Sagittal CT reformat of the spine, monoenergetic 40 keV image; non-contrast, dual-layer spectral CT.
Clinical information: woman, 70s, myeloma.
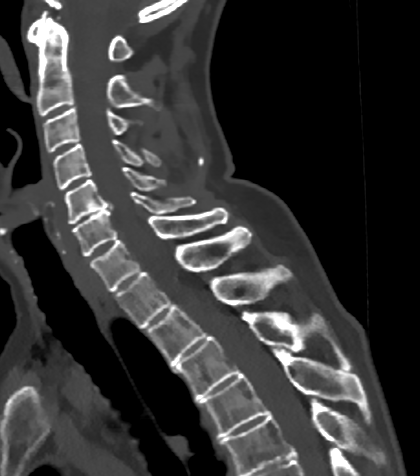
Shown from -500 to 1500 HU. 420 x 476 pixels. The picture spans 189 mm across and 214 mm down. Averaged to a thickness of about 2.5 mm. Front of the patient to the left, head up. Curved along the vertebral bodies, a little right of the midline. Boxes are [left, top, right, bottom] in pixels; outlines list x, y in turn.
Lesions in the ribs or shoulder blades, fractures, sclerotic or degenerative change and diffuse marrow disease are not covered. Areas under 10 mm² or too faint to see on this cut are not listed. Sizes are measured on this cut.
The image shows C1 to T6.
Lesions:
Focal lytic lesion, 6 x 5 mm, at [46, 73, 56, 86]. 7 x 5 mm focal lytic lesion, at [157, 325, 172, 337]. 7 x 4 mm focal lytic lesion, at [178, 317, 189, 327]. Focal lytic lesion, 12 x 5 mm, at [195, 358, 210, 381]. Focal lytic lesion, 18 x 6 mm, outline [256, 324, 266, 324, 271, 328, 275, 328, 282, 335, 288, 337, 290, 342, 270, 340, 262, 334]. Focal lytic lesion, 14 x 5 mm, at [213, 400, 230, 429]. Focal lytic lesion, 12 x 5 mm, at [248, 453, 273, 465]. 10 x 4 mm focal lytic lesion, at [268, 423, 279, 443].
In all, eight focal lytic lesions on this image. Largest: 18 x 6 mm.